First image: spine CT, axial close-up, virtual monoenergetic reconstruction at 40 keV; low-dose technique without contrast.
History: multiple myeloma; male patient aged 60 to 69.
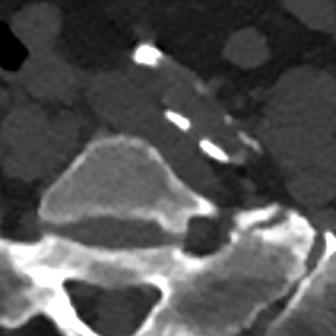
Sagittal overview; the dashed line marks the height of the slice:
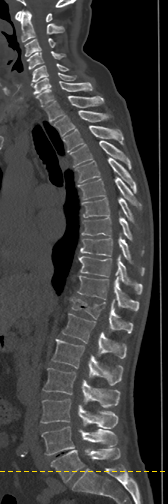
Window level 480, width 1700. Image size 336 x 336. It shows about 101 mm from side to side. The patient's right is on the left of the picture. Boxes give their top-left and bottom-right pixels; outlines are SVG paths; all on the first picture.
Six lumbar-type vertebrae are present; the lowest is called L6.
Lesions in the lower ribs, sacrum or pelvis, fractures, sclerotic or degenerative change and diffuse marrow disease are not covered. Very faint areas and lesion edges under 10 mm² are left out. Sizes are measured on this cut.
This is L6.
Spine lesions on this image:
No lytic lesion is recorded on this cut.